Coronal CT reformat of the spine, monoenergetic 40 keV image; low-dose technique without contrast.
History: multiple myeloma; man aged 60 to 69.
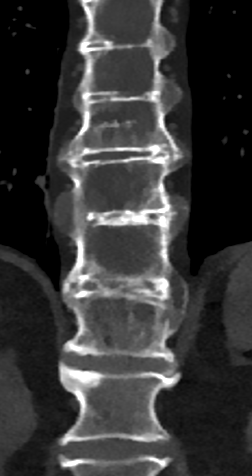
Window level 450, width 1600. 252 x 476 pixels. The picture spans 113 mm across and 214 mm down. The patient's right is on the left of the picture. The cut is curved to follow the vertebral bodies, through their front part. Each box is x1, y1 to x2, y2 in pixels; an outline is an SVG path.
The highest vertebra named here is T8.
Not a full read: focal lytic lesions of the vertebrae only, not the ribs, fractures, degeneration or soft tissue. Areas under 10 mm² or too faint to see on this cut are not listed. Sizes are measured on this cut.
The image shows T8 to L3.
Recorded lesions:
Osteolytic lesion, partly visible, outline M108 0H147L153 8L150 34L144 38H137L135 42L133 38L113 36L110 39L100 34L95 27L93 16L98 6L100 12L102 2Z. 29 by 21 mm osteolytic lesion, outline M133 47L149 51V57L153 61L150 88L140 94L98 89L93 77V63L109 51Z. Osteolytic lesion, 30 by 17 mm, outline M132 101L152 103L151 110L157 121L153 124V130L144 133L146 137L138 139L132 132V125L136 122L135 119H126L123 122L114 119L98 124L91 123V116L105 111L107 108L109 111L117 112L120 102Z. Osteolytic lesion, 34 by 21 mm, outline M121 163L125 164L129 172L133 165L136 168L146 164L148 198L138 205L126 200L122 208L89 210L82 202V183L89 167Z. Osteolytic lesion, 35 by 22 mm, outline M99 225L146 226L148 231L152 225L153 264L148 270L143 267L140 273L109 271L105 265L98 264L94 253L87 256L85 253L87 243L84 231L86 227Z. 28 by 22 mm osteolytic lesion, seen as 2 separate areas, of which the first was measured, outline M98 297L133 301L129 304L127 316L129 325L126 348H119L116 344L113 348L109 347L103 335L100 338L96 335L94 337L91 329L85 324L84 317L89 308V298L94 300Z and outline M139 303L152 305L155 313L153 316V324H149L151 333L146 346L145 328L141 325V322L135 318L132 312L135 305Z.
In all, six osteolytic lesions on this image.